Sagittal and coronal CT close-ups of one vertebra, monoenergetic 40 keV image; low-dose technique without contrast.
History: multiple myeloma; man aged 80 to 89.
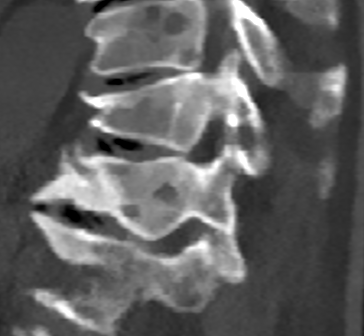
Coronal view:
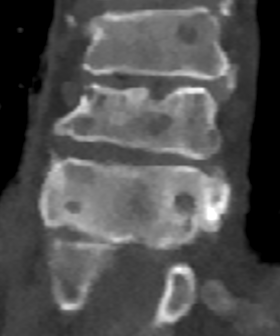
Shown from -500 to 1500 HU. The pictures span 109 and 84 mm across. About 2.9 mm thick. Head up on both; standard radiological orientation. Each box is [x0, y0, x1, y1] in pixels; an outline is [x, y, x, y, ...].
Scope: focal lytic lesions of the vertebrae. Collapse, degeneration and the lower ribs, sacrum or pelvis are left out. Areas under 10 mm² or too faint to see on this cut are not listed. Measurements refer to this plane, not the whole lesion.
Thoracic and lumbar spine.
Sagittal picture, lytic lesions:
Focal osteolytic lesion, 5 mm, at [146, 5, 158, 21]. 8 mm focal osteolytic lesion, outline [170, 13, 180, 13, 188, 21, 184, 29, 175, 34, 165, 31, 166, 18]. Focal osteolytic lesion, 5 mm, at [182, 49, 196, 63]. Focal osteolytic lesion, 5 mm, at [124, 205, 139, 216]. 7 mm focal osteolytic lesion, outline [164, 183, 175, 191, 175, 198, 170, 203, 153, 196].
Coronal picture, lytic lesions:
Focal osteolytic lesion, 6 mm, at [178, 26, 197, 43]. 7 mm focal osteolytic lesion, at [152, 116, 170, 135]. Focal osteolytic lesion, 5 mm, at [64, 202, 79, 213]. 7 mm focal osteolytic lesion, outline [179, 192, 186, 192, 191, 196, 193, 210, 180, 211, 175, 206, 175, 197].
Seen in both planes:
The lesion at [165, 13, 188, 34] (sagittal) is the one at [178, 26, 197, 43] (coronal): 7 mm front to back, 6 mm side to side, 6 mm tall.
The lesion at [153, 183, 175, 203] (sagittal) is the one at [175, 192, 193, 211] (coronal): 7 mm front to back, 6 mm side to side, 6 mm tall.